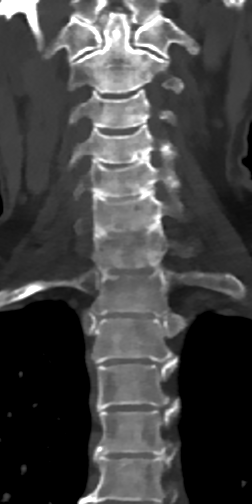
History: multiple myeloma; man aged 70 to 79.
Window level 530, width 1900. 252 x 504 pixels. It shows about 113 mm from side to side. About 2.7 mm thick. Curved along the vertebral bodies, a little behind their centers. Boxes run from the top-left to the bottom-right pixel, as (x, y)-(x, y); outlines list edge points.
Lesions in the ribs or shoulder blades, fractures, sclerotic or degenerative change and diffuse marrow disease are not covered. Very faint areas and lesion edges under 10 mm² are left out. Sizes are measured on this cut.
Coronal reconstruction of a spine CT, virtual monoenergetic reconstruction at 40 keV; low-dose, no contrast.
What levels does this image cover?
The image shows C1 to T5.
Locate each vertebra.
C1: (49, 15)-(198, 60)
C2: (69, 13)-(183, 92)
C3: (69, 90)-(174, 128)
C4: (69, 125)-(172, 165)
C5: (73, 154)-(176, 197)
C6: (75, 184)-(182, 233)
C7: (92, 225)-(193, 270)
T1: (92, 267)-(166, 314)
T2: (91, 318)-(170, 361)
T3: (97, 365)-(168, 408)
T4: (95, 411)-(166, 454)
T5: (82, 456)-(164, 502)
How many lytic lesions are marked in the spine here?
Four focal lytic lesions.
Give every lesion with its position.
- Focal lytic lesion, 7 mm, at (73, 68)-(87, 81).
- Focal lytic lesion, 12 mm, at (103, 376)-(116, 401).
- Focal lytic lesion, 5 mm, at (106, 428)-(115, 437).
- Focal lytic lesion, 8 mm, at (141, 427)-(154, 442).